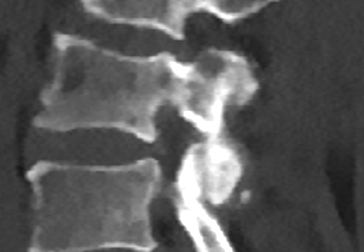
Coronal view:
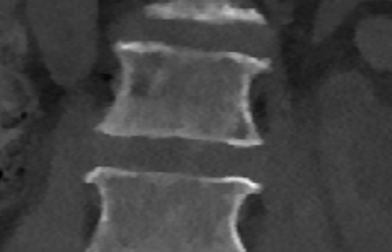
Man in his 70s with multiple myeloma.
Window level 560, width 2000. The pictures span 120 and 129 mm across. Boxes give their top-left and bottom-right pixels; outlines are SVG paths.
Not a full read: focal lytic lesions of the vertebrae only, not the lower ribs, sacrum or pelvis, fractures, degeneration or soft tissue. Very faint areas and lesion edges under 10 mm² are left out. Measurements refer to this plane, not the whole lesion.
Two enlarged CT reformats of a vertebra, sagittal then coronal, virtual monoenergetic reconstruction at 40 keV; non-contrast, dual-layer spectral CT.
The pictures show the lumbar spine.
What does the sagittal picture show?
11 x 7 mm lytic lesion, at x1=63 y1=64 x2=86 y2=92.
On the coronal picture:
- 9 x 6 mm lytic lesion, at x1=131 y1=74 x2=150 y2=97.
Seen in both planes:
Sagittal x1=63 y1=64 x2=86 y2=92 matches coronal x1=131 y1=74 x2=150 y2=97; AP 8 mm, transverse 6 mm, craniocaudal 9 mm.